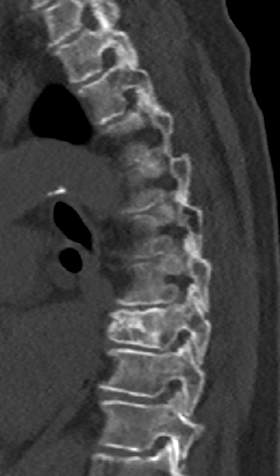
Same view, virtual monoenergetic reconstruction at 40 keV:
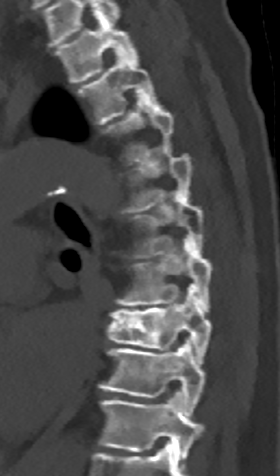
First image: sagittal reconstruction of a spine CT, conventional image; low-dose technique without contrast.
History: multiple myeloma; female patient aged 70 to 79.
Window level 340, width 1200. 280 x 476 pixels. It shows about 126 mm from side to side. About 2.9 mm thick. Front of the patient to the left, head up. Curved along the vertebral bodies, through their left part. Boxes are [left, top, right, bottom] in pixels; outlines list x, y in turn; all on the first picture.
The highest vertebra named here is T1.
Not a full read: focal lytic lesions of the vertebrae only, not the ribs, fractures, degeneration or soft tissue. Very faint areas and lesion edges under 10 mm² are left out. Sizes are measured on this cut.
The image shows T1 to T11.
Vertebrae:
T1: [44, 0, 118, 44]; T2: [57, 17, 138, 82]; T3: [78, 52, 157, 122]; T4: [104, 96, 173, 160]; T5: [129, 154, 190, 209]; T6: [134, 195, 203, 255]; T7: [117, 241, 212, 309]; T8: [109, 286, 212, 361]; T9: [101, 340, 205, 415]; T10: [100, 393, 203, 468]; T11: [91, 444, 185, 475]
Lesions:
[{"label": "focal lytic lesion", "size": "7 by 3 mm", "location": "[109, 73, 116, 87]"},
{"label": "focal lytic lesion", "size": "10 by 5 mm", "location": "[185, 210, 197, 229]"},
{"label": "focal lytic lesion", "size": "5 by 4 mm", "location": "[161, 334, 169, 344]"},
{"label": "focal lytic lesion", "size": "6 by 4 mm", "location": "[190, 316, 199, 327]"},
{"label": "focal lytic lesion", "size": "partly visible", "location": "[102, 463, 118, 475]"},
{"label": "focal lytic lesion", "size": "partly visible", "location": "[152, 469, 170, 475]"}]